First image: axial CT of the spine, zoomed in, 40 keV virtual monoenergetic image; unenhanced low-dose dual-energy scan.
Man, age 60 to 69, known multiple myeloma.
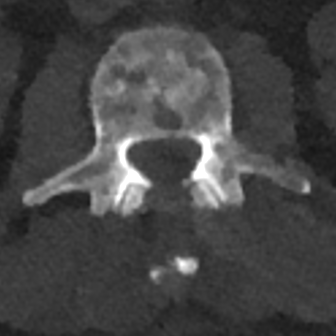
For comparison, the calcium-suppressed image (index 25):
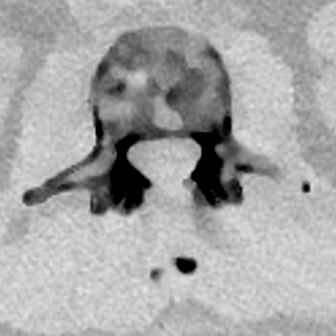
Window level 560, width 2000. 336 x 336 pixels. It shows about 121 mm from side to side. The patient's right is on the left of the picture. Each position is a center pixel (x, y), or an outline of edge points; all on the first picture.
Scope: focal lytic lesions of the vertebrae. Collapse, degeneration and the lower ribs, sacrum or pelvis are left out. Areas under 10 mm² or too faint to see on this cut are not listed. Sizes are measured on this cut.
Lumbar spine.
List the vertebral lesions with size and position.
[{"label": "osteolytic lesion", "size": "1.4 x 0.9 cm", "location": "center (167, 112)"},
{"label": "osteolytic lesion", "size": "0.9 x 0.5 cm", "location": "center (196, 60)"}]